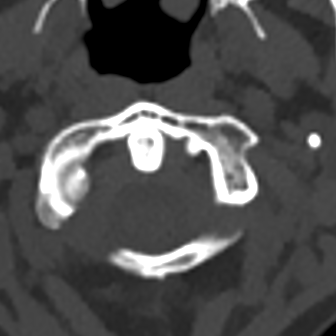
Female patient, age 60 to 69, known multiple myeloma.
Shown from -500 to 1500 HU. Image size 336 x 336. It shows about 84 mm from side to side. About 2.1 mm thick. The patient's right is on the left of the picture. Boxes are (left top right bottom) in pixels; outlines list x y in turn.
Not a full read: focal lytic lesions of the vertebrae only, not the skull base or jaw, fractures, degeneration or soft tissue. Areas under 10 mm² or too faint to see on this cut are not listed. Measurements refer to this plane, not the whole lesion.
Axial CT slice, enlarged on the vertebra, monoenergetic 40 keV image; low-dose, no contrast.
Levels in the slice: C1 and C2.
Vertebra: (35 101 256 278).
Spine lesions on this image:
No focal lytic lesion is marked on this image.